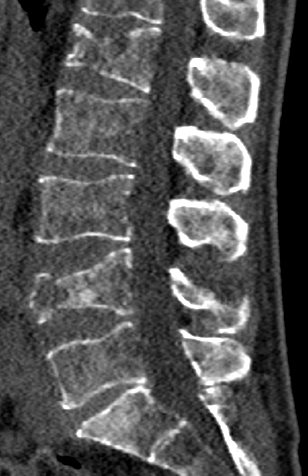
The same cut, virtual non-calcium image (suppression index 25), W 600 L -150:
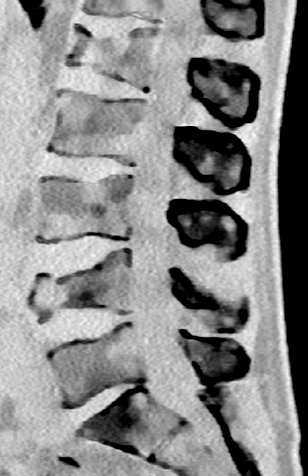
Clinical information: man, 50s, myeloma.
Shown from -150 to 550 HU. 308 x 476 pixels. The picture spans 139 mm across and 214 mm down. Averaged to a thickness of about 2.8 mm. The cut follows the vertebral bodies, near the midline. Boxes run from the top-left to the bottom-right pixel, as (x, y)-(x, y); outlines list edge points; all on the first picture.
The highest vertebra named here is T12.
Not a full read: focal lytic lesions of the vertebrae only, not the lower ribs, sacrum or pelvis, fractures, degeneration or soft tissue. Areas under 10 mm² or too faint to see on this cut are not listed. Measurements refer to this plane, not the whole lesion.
First image: spine CT, sagittal reformat, conventional reconstruction; low-dose, no contrast.
Vertebrae in view: T12 to L5.
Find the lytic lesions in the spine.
Focal osteolytic lesion, partly shown, at (126, 0)-(144, 10). 12 mm focal osteolytic lesion, in 2 parts (size of the first), outline (90, 42) (98, 46) (99, 52) (105, 60) (103, 63) (101, 61) (96, 61) (90, 65) (87, 62) (78, 60) (83, 57) and (113, 38)-(127, 57); mean about 60 HU. 26 mm focal osteolytic lesion, outline (125, 112) (127, 112) (128, 121) (131, 124) (138, 125) (139, 164) (135, 159) (127, 159) (123, 154) (97, 153) (87, 148) (92, 131) (98, 131) (102, 138) (111, 138) (118, 131) (123, 130) (124, 119) (122, 116); mean about 70 HU. 8 mm focal osteolytic lesion, at (200, 158)-(212, 173). Focal osteolytic lesion, 16 mm, at (45, 211)-(76, 237); mean about 70 HU. Focal osteolytic lesion, 9 mm, at (106, 203)-(121, 218). 16 mm focal osteolytic lesion, at (34, 277)-(68, 308); mean about 60 HU. 14 mm focal osteolytic lesion, in 2 parts (size of the first), (96, 289)-(125, 308) and (108, 264)-(127, 284); mean about 90 HU. 14 mm focal osteolytic lesion, in 3 parts (size of the first), (121, 329)-(140, 357), (106, 341)-(119, 360) and (119, 361)-(131, 367); mean about 40 HU.
Summary: nine focal osteolytic lesions.